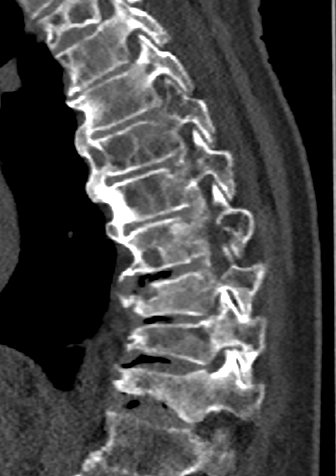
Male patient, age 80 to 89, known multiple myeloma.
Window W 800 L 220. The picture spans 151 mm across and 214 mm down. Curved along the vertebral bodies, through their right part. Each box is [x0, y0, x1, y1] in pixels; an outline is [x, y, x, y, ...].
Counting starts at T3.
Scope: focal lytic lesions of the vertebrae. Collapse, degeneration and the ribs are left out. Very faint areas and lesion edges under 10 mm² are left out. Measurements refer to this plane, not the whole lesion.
Sagittal CT reformat of the spine, conventional reconstruction; low-dose, no contrast.
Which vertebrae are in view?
Vertebrae in view: T3 to L1.
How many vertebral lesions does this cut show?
Twelve lytic lesions.
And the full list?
Lytic lesion, 4 x 3 mm, at [52, 16, 59, 24].
Lytic lesion, 12 x 8 mm, at [69, 2, 91, 22].
Lytic lesion, 9 x 5 mm, at [91, 148, 103, 166].
Lytic lesion, 14 x 12 mm, seen as 2 separate areas, of which the first was measured, [105, 136, 133, 166] and [130, 152, 144, 162].
Lytic lesion, 8 x 6 mm, at [154, 140, 166, 156].
Lytic lesion, 14 x 5 mm, at [143, 178, 163, 205].
Lytic lesion, 10 x 8 mm, at [143, 249, 161, 266].
Lytic lesion, 4 x 3 mm, at [230, 217, 237, 225].
Lytic lesion, 8 x 4 mm, at [141, 290, 157, 298].
Lytic lesion, 28 x 8 mm, outline [171, 328, 180, 328, 184, 330, 202, 328, 209, 335, 207, 340, 203, 340, 194, 333, 185, 331, 182, 339, 169, 341, 168, 343, 170, 344, 167, 347, 159, 343, 154, 345, 148, 344, 150, 337, 164, 336, 167, 333, 166, 329].
Lytic lesion, 6 x 4 mm, at [138, 378, 149, 387].
Lytic lesion, 22 x 10 mm, outline [154, 435, 167, 435, 172, 445, 154, 455, 146, 464, 148, 467, 146, 472, 141, 474, 137, 470, 137, 465, 143, 459, 145, 447, 151, 444].